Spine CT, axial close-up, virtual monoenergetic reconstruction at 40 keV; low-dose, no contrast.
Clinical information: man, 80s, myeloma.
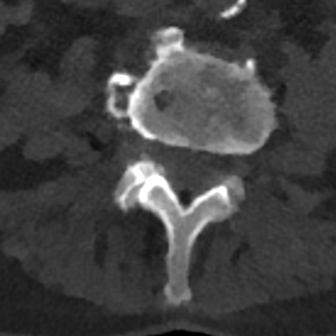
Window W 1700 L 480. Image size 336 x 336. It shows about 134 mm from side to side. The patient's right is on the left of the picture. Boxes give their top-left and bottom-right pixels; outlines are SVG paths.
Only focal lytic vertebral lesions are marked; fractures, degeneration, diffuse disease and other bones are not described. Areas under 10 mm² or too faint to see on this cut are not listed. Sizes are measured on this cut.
The slice lies in the lumbar spine.
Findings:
| Label | Size on this cut | Position |
|---|---|---|
| lytic lesion | 0.9 x 0.7 cm | x1=154 y1=90 x2=173 y2=111 |